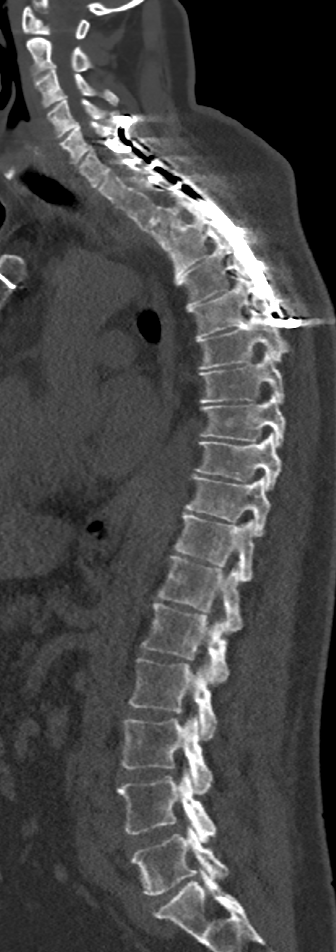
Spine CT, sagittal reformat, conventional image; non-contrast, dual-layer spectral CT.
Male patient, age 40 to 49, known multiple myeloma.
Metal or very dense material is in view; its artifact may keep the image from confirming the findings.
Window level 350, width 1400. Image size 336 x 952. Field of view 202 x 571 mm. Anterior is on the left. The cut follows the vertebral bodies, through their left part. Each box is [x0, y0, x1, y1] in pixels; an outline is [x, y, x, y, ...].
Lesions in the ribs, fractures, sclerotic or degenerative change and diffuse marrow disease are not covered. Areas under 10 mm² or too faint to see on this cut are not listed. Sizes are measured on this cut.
Levels shown: C1 to L5.
Vertebrae:
C1: [22, 6, 89, 39]
C2: [27, 37, 90, 75]
C3: [35, 68, 117, 107]
C4: [48, 97, 115, 137]
C5: [60, 114, 120, 163]
C6: [79, 129, 133, 187]
C7: [99, 156, 152, 207]
T1: [121, 176, 165, 231]
T2: [149, 192, 232, 251]
T3: [169, 221, 244, 280]
T4: [177, 246, 252, 305]
T5: [187, 277, 276, 338]
T6: [198, 318, 286, 368]
T7: [200, 352, 283, 402]
T8: [201, 396, 284, 446]
T9: [196, 434, 281, 489]
T10: [186, 476, 270, 536]
T11: [175, 514, 253, 581]
T12: [159, 555, 242, 631]
L1: [142, 603, 229, 683]
L2: [129, 658, 216, 739]
L3: [121, 715, 211, 794]
L4: [117, 771, 215, 841]
L5: [132, 827, 227, 894]
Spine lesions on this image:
No focal lytic lesion is marked on this image.